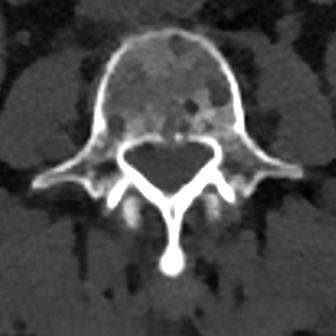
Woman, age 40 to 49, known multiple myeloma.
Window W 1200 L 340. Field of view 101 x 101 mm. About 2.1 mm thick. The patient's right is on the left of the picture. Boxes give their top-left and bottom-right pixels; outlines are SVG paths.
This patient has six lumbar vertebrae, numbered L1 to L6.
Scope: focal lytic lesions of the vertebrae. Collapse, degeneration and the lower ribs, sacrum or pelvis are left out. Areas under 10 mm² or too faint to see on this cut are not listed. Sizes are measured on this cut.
Axial CT of the spine, zoomed in, 40 keV virtual monoenergetic image; unenhanced low-dose dual-energy scan.
The slice lies in the lumbar spine.
Levels in the slice: L3 and L4.
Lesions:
[{"label": "osteolytic lesion", "size": "6 mm", "location": "x1=107 y1=116 x2=123 y2=135"},
{"label": "osteolytic lesion", "size": "6 mm", "location": "x1=169 y1=35 x2=183 y2=53"},
{"label": "osteolytic lesion", "size": "5 mm", "location": "x1=182 y1=100 x2=197 y2=114"},
{"label": "osteolytic lesion", "size": "10 mm", "location": "outline M208 80H218L229 90L230 101L226 105L212 104L205 84Z"}]